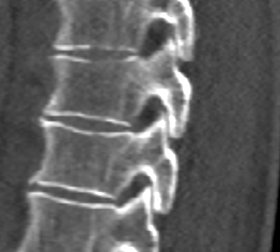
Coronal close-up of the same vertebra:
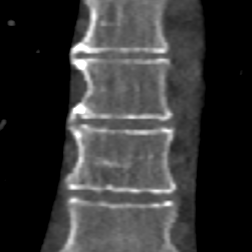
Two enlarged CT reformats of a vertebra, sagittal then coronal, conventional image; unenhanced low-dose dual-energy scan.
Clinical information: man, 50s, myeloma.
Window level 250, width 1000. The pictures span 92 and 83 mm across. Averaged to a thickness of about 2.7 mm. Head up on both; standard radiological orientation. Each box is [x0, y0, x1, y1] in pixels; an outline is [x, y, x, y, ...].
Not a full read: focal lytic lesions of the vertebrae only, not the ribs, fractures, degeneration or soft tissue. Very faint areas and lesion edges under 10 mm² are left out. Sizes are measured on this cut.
Thoracic spine.
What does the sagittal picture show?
12 by 7 mm osteolytic lesion, outline [96, 9, 102, 13, 99, 17, 105, 26, 97, 29, 85, 28, 83, 30, 85, 34, 81, 38, 76, 38, 73, 34, 73, 26, 85, 23, 89, 18, 89, 13]. 8 by 5 mm osteolytic lesion, in 2 parts (size of the first), [71, 136, 91, 158] and [55, 141, 69, 155].
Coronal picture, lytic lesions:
Osteolytic lesion, 4 by 3 mm, at [104, 78, 114, 90]. 10 by 4 mm osteolytic lesion, at [133, 141, 152, 166].